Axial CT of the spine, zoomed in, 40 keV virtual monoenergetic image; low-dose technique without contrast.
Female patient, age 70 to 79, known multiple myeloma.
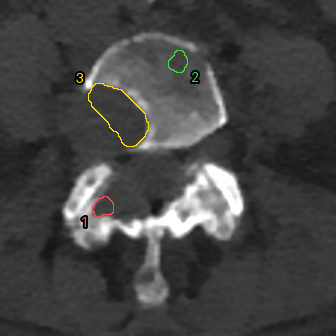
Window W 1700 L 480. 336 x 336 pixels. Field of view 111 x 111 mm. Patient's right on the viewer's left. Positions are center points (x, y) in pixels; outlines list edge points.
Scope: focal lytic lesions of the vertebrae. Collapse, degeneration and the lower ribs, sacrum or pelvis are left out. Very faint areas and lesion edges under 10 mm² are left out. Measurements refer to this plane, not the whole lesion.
The slice lies in the lumbar spine.
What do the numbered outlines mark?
1. 7 mm focal lytic lesion, at center (102, 206).
2. 7 mm focal lytic lesion, at center (177, 61).
3. 24 mm focal lytic lesion, at center (118, 114).